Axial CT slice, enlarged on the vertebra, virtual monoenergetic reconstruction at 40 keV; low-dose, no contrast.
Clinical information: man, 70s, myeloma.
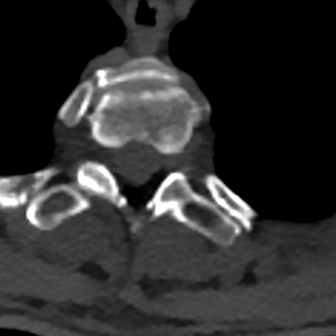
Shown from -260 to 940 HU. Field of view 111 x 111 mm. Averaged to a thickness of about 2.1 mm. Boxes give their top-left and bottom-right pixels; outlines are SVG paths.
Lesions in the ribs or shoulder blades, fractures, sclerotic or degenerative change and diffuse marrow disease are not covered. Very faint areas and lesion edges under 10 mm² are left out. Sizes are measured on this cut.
The slice lies in the thoracic spine.
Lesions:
No lytic lesion is recorded on this cut.